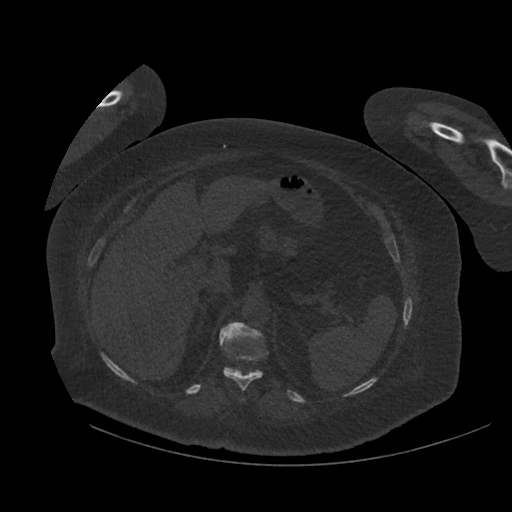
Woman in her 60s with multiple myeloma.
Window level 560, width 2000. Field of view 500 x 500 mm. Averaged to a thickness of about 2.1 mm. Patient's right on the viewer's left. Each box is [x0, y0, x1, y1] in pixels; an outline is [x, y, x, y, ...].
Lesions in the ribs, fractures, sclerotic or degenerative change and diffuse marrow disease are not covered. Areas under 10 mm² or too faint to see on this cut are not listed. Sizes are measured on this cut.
Transverse CT image of the body, conventional image; low-dose, no contrast.
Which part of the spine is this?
Thoracic spine.
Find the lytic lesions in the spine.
No focal lytic lesion is marked on this image.